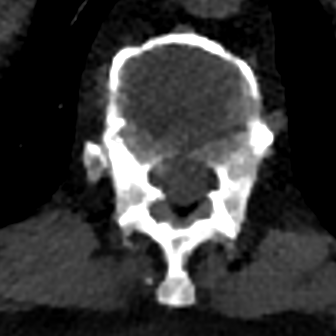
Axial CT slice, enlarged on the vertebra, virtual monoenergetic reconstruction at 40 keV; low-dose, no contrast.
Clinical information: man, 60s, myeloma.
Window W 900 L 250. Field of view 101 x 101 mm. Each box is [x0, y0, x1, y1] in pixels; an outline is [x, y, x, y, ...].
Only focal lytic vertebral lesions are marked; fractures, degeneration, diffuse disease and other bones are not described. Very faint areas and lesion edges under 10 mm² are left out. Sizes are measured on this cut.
The slice lies in the thoracic spine.
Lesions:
| Label | Size on this cut | Position |
|---|---|---|
| lytic lesion | 42 by 30 mm | outline [167, 44, 186, 44, 223, 58, 228, 84, 231, 68, 239, 71, 239, 106, 231, 96, 223, 110, 232, 125, 238, 120, 245, 130, 205, 141, 199, 149, 182, 149, 176, 128, 168, 126, 156, 139, 134, 118, 124, 118, 123, 65] |